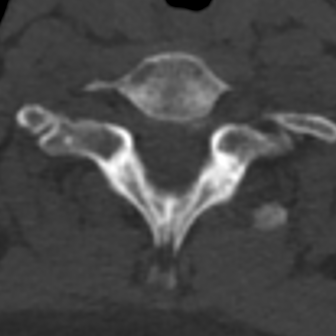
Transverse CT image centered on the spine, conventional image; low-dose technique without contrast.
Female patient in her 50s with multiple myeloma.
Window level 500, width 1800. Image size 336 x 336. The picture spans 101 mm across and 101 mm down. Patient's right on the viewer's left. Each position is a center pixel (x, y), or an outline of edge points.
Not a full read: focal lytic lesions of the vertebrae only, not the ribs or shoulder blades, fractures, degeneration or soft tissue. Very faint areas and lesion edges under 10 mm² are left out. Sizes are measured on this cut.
Cervical and thoracic spine.
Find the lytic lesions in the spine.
| Label | Size on this cut | Position |
|---|---|---|
| focal osteolytic lesion | 8 mm | center (143, 72) |